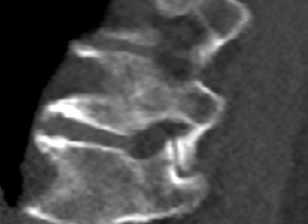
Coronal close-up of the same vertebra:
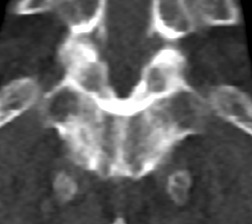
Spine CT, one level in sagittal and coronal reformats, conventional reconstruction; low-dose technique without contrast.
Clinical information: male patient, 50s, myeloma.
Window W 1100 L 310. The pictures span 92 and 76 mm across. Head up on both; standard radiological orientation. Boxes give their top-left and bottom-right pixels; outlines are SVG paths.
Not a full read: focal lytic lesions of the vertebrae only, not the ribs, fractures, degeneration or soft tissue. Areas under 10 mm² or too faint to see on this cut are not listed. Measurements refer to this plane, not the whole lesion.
The pictures show the thoracic spine.
Centered on T11. Also in view: T10 and T12.
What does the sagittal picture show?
7 x 4 mm focal osteolytic lesion, at x1=189 y1=93 x2=207 y2=113.
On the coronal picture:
- 7 x 4 mm focal osteolytic lesion, at x1=53 y1=92 x2=68 y2=113.
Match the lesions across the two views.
The lesion at x1=189 y1=93 x2=207 y2=113 (sagittal) is the one at x1=53 y1=92 x2=68 y2=113 (coronal): 6 mm front to back, 5 mm side to side, 6 mm tall.